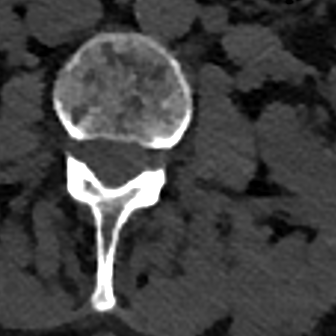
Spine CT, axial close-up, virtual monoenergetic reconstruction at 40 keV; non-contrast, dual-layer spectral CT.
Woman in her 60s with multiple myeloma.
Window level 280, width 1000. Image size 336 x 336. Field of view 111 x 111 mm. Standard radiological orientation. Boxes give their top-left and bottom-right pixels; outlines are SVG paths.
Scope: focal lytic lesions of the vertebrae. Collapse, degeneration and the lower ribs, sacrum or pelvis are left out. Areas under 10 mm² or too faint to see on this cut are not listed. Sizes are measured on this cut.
Lumbar spine.
This is L2.
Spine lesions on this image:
8 by 5 mm focal lytic lesion, at x1=71 y1=104 x2=88 y2=124. 5 by 3 mm focal lytic lesion, at x1=84 y1=69 x2=94 y2=82. Focal lytic lesion, 13 by 7 mm, in 2 parts (size of the first), outline M105 42H110L117 54H125L135 63L124 65L116 60L112 65L107 64L106 57L101 52V46Z and x1=151 y1=66 x2=165 y2=79. 8 by 6 mm focal lytic lesion, at x1=122 y1=95 x2=143 y2=118.
In all, four focal lytic lesions on this image. The largest measures 13 by 7 mm.